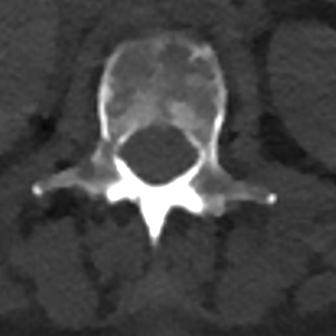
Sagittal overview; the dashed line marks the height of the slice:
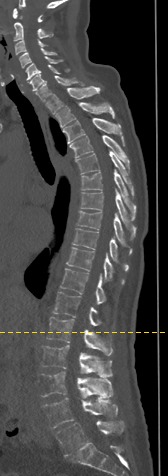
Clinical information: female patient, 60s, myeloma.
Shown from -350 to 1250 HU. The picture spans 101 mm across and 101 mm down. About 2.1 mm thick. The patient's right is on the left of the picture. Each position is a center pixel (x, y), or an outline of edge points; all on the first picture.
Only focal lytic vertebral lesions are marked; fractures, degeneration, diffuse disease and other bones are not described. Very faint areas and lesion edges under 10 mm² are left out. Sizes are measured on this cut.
Top picture: axial CT of the spine, zoomed in, monoenergetic 40 keV image; low-dose technique without contrast.
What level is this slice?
The slice passes through L1.
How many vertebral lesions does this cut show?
One focal lytic lesion.
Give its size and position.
- Focal lytic lesion, 13 by 7 mm, at center (178, 58).